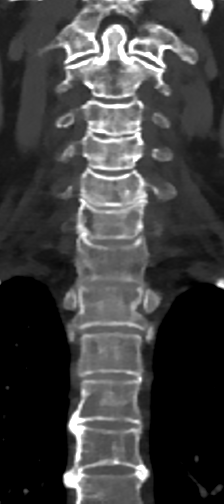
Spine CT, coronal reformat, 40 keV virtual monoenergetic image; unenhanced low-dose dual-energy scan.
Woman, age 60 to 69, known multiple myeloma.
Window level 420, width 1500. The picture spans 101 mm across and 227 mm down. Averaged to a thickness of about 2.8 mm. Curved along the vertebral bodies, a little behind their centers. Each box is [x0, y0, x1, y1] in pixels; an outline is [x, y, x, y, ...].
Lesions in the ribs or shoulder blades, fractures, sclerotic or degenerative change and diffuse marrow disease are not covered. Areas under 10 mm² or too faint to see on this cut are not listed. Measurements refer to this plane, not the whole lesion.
The image shows C1 to T5.
Levels:
C1: [51, 22, 197, 67]; C2: [56, 25, 169, 97]; C3: [56, 98, 168, 134]; C4: [58, 132, 172, 170]; C5: [61, 167, 176, 206]; C6: [76, 200, 147, 238]; C7: [74, 235, 149, 281]; T1: [74, 280, 145, 328]; T2: [78, 333, 142, 376]; T3: [70, 379, 140, 423]; T4: [71, 426, 145, 470]; T5: [72, 472, 147, 503]
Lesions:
Focal lytic lesion, 8 x 4 mm, at [89, 105, 98, 119].
Focal lytic lesion, 11 x 4 mm, at [83, 210, 94, 232].
Focal lytic lesion, 5 x 4 mm, at [131, 264, 140, 272].
Focal lytic lesion, 12 x 7 mm, at [80, 396, 100, 415].
Focal lytic lesion, 12 x 8 mm, seen as 2 separate areas, of which the first was measured, [95, 435, 115, 456] and [125, 435, 134, 460].
Focal lytic lesion, partly visible, at [85, 500, 104, 503].